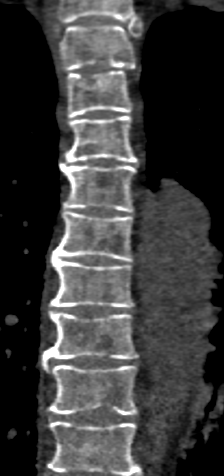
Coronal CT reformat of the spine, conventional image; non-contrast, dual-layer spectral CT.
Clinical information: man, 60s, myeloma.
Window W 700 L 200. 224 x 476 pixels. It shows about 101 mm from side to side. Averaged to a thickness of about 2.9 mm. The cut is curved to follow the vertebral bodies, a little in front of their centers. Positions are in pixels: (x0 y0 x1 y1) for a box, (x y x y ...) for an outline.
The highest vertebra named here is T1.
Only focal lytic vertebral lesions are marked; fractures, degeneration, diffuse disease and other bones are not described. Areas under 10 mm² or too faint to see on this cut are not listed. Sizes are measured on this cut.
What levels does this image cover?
Vertebrae in view: T1 to T10.
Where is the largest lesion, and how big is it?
2.0 x 0.8 cm focal osteolytic lesion, at (83 89 125 106).
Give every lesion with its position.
- 0.6 x 0.4 cm focal osteolytic lesion, at (118 4 130 12).
- 0.7 x 0.5 cm focal osteolytic lesion, in 2 parts (size of the first), (76 50 91 61) and (67 37 73 45).
- 0.8 x 0.5 cm focal osteolytic lesion, at (116 50 131 61).
- 2.0 x 0.8 cm focal osteolytic lesion, at (83 89 125 106).
- 0.9 x 0.5 cm focal osteolytic lesion, at (76 144 95 155).
- 0.5 x 0.2 cm focal osteolytic lesion, at (85 124 94 129).
- 0.8 x 0.4 cm focal osteolytic lesion, at (112 121 123 138).
- 1.1 x 0.7 cm focal osteolytic lesion, in 2 parts (size of the first), (94 172 117 187) and (116 182 123 202).
- 0.5 x 0.5 cm focal osteolytic lesion, at (83 227 93 237).
- 1.2 x 0.9 cm focal osteolytic lesion, at (98 234 123 253).
- 0.7 x 0.6 cm focal osteolytic lesion, at (102 288 115 303).
- 1.3 x 0.7 cm focal osteolytic lesion, in 2 parts (size of the first), (64 321 92 337) and (75 337 88 344).
- 1.1 x 0.8 cm focal osteolytic lesion, at (97 335 115 355).
- 1.2 x 0.9 cm focal osteolytic lesion, at (102 383 125 407).